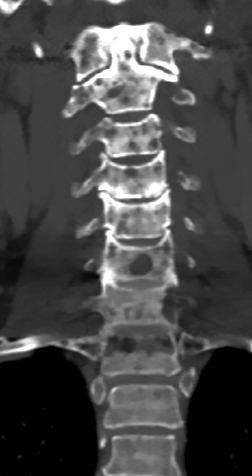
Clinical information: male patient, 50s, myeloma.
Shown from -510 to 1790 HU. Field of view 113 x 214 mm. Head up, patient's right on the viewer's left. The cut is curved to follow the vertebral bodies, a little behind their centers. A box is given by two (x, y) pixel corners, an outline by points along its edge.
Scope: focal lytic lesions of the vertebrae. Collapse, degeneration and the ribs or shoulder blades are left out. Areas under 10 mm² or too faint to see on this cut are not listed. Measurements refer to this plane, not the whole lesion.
Coronal reconstruction of a spine CT, monoenergetic 40 keV image; unenhanced low-dose dual-energy scan.
The image shows C1 to T3.
Findings:
| Finding | Size | Location |
|---|---|---|
| osteolytic lesion | 10 x 6 mm | (108, 87)-(128, 102) |
| osteolytic lesion | 5 x 3 mm | (105, 129)-(115, 136) |
| osteolytic lesion | 6 x 3 mm | (149, 138)-(156, 149) |
| osteolytic lesion | 6 x 4 mm | (125, 169)-(137, 177) |
| osteolytic lesion | 11 x 8 mm | (129, 254)-(152, 274) |
| osteolytic lesion | 4 x 3 mm | (162, 243)-(169, 252) |
| osteolytic lesion | 16 x 8 mm | (161, 286)-(178, 321) |
| osteolytic lesion | 15 x 9 mm | (104, 336)-(134, 355) |
| osteolytic lesion | 8 x 4 mm | (155, 338)-(170, 346) |
| osteolytic lesion | 6 x 4 mm | (108, 463)-(120, 472) |